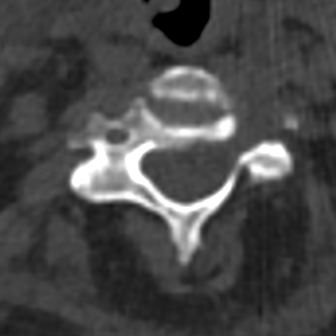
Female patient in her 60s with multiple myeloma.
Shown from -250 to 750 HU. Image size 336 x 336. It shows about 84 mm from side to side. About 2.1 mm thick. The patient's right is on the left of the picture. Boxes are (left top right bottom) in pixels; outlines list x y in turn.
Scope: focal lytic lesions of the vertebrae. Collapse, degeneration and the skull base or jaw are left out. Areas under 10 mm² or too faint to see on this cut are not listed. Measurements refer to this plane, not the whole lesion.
Transverse CT image centered on the spine, standard (polyenergetic) image; unenhanced low-dose dual-energy scan.
Region: cervical spine.
Vertebra: (67 101 289 263).
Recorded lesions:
No lytic lesion was outlined on this cut.